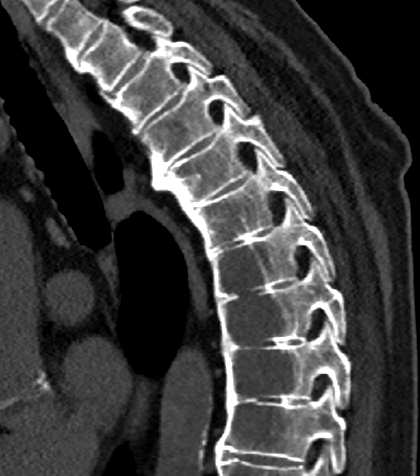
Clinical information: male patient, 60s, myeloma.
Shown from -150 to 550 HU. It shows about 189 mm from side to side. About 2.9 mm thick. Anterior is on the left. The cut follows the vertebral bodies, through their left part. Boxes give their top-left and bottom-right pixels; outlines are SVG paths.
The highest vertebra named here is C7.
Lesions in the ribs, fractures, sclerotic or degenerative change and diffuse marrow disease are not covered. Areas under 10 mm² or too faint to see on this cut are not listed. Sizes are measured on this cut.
Sagittal CT reformat of the spine, conventional image; low-dose, no contrast.
The image shows C7 to T11.
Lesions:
| Finding | Size | Location |
|---|---|---|
| focal osteolytic lesion | 18 x 9 mm, mean about 80 HU | outline M172 120H179L186 128V132L180 141V147L166 156L168 138L170 136L168 123Z |
| focal osteolytic lesion | 45 x 26 mm, mean about 20 HU | outline M255 246L266 250L271 265L266 269L262 259L256 262L262 284L250 289L260 296L269 295L280 308L284 328L278 335L262 340H233L227 304L239 296L225 291L218 266L225 252Z |
| focal osteolytic lesion | 30 x 22 mm, mean about 20 HU | outline M253 348L279 350L288 355L293 369V388L289 392L246 396L235 390V355L239 350Z |
| focal osteolytic lesion | 24 x 18 mm, mean about 30 HU | outline M242 403L273 407L269 436L275 439L271 444L264 442L255 444L253 441L240 440L236 437L233 432L235 407Z |
| focal osteolytic lesion | 6 x 4 mm | x1=320 y1=415 x2=330 y2=424 |
| focal osteolytic lesion | partly shown, mean about 40 HU | in 2 parts, x1=231 y1=464 x2=264 y2=475 and x1=266 y1=470 x2=285 y2=475 |